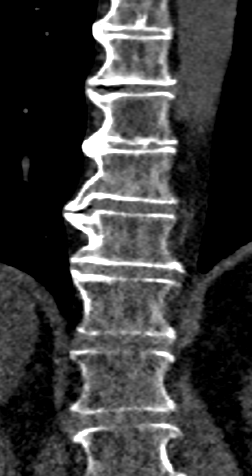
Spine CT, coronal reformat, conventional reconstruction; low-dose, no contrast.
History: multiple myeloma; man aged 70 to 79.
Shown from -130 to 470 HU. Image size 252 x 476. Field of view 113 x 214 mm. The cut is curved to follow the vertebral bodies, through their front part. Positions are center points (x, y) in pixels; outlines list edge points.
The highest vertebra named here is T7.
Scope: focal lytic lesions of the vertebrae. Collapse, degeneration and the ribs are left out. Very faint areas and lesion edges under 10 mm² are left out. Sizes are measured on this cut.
The image shows T7 to L2.
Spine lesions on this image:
[{"label": "focal lytic lesion", "size": "8 mm", "location": "center (129, 17)"},
{"label": "focal lytic lesion", "size": "5 mm", "location": "center (151, 19)"},
{"label": "focal lytic lesion", "size": "partly visible", "location": "center (156, 3)"},
{"label": "focal lytic lesion", "size": "14 mm", "location": "center (131, 53)"},
{"label": "focal lytic lesion", "size": "20 mm", "location": "center (136, 119)"},
{"label": "focal lytic lesion", "size": "13 mm", "location": "seen as 2 separate areas, of which the first was measured, center (155, 232) and center (131, 227)"},
{"label": "focal lytic lesion", "size": "10 mm", "location": "center (103, 362)"},
{"label": "focal lytic lesion", "size": "6 mm", "location": "center (149, 363)"},
{"label": "focal lytic lesion", "size": "13 mm", "location": "center (97, 446)"},
{"label": "focal lytic lesion", "size": "8 mm", "location": "center (147, 459)"}]